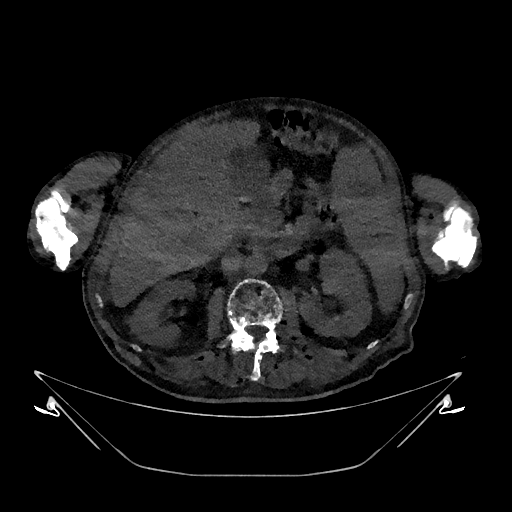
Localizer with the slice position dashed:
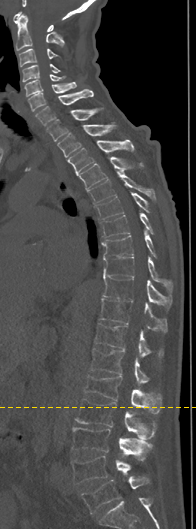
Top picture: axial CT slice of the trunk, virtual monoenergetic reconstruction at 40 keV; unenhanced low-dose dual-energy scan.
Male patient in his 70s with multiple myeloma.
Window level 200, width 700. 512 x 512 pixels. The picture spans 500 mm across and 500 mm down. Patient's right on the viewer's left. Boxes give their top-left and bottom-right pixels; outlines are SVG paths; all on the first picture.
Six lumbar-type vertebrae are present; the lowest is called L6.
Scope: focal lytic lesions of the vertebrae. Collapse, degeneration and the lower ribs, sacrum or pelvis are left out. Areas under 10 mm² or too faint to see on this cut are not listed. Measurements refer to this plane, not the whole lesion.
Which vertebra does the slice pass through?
The slice cuts parts of L2 and L3.
The vertebra's cross-section is at x1=219 y1=279 x2=282 y2=351.
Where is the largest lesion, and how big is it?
18 x 8 mm lytic lesion, in 2 parts (size of the first), x1=267 y1=296 x2=275 y2=314 and x1=264 y1=296 x2=269 y2=305.
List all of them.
- 10 x 6 mm lytic lesion, at x1=255 y1=287 x2=260 y2=295.
- 18 x 8 mm lytic lesion, in 2 parts (size of the first), x1=267 y1=296 x2=275 y2=314 and x1=264 y1=296 x2=269 y2=305.